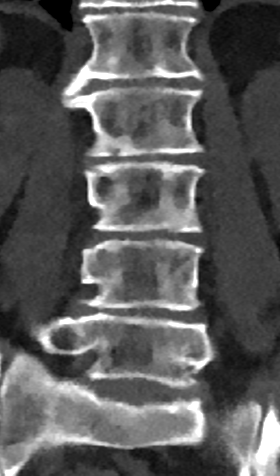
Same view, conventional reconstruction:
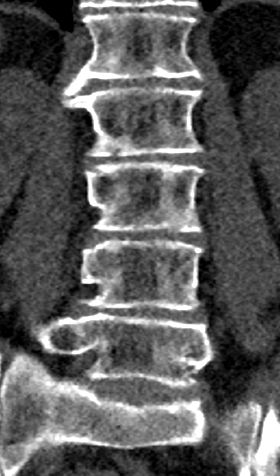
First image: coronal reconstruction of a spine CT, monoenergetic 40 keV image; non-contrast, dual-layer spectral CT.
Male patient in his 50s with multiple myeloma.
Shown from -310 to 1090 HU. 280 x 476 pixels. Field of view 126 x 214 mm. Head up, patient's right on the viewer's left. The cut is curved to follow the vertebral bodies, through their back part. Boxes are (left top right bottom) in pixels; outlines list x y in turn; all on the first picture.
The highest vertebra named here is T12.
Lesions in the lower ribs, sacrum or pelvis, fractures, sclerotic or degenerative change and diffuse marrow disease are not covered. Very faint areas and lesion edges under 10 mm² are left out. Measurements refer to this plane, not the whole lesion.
The image shows T12 to L5.
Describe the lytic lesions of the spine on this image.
| Finding | Size | Location |
|---|---|---|
| osteolytic lesion | 8 mm | (98 29 111 43) |
| osteolytic lesion | 8 mm | (168 31 178 47) |
| osteolytic lesion | 12 mm | (103 111 121 136) |
| osteolytic lesion | 7 mm | (99 177 110 191) |
| osteolytic lesion | 9 mm | (139 189 158 204) |
| osteolytic lesion | 18 mm | outline (136 251 139 253 139 258 136 261 137 265 141 265 145 273 149 275 151 272 156 276 155 286 151 283 143 289 138 290 133 287 132 283 127 284 125 282 126 270 137 270 135 268 135 262 137 260 135 257) |
| osteolytic lesion | 9 mm | (168 260 184 273) |
| osteolytic lesion | 8 mm | (52 333 68 348) |
| osteolytic lesion | 21 mm | (110 340 152 368) |